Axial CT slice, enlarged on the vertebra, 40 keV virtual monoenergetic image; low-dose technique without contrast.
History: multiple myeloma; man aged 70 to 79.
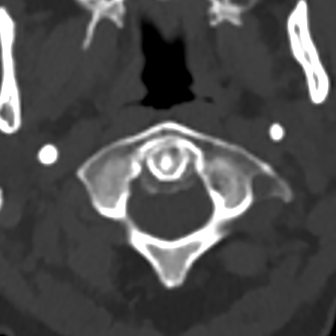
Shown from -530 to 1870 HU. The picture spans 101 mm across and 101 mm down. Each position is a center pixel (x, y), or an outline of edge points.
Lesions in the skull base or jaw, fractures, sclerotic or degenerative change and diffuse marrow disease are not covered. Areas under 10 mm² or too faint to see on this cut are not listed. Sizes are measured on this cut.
Levels in the slice: C1 and C2.
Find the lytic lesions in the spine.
No focal lytic lesion is marked on this image.